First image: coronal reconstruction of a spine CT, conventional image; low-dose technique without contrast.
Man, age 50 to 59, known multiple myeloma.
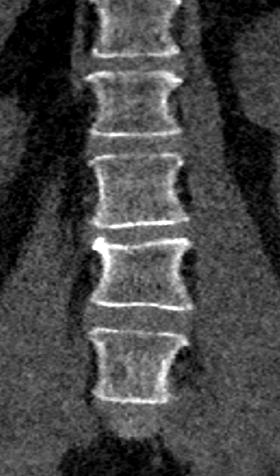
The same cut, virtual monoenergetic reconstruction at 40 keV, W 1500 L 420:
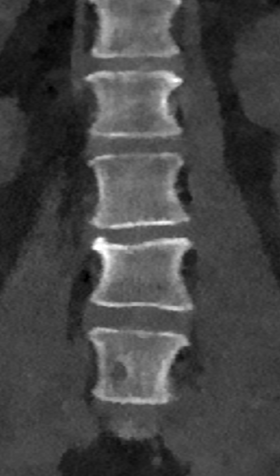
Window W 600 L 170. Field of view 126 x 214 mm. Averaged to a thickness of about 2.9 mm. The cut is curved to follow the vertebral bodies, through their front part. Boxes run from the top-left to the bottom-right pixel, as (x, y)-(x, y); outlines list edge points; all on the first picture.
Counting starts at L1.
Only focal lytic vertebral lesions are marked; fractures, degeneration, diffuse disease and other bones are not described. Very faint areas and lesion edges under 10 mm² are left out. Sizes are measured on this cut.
Vertebrae in view: L1 to L5.
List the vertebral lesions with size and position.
| Label | Size on this cut | Position |
|---|---|---|
| osteolytic lesion | 1.6 x 0.9 cm | (106, 354)-(126, 386) |